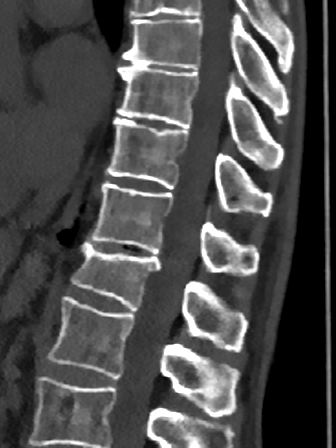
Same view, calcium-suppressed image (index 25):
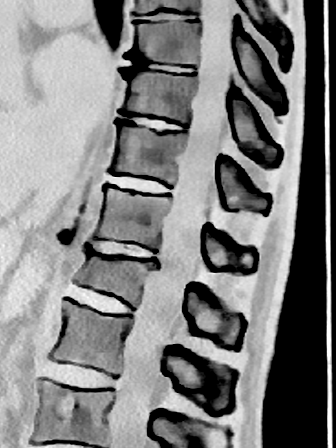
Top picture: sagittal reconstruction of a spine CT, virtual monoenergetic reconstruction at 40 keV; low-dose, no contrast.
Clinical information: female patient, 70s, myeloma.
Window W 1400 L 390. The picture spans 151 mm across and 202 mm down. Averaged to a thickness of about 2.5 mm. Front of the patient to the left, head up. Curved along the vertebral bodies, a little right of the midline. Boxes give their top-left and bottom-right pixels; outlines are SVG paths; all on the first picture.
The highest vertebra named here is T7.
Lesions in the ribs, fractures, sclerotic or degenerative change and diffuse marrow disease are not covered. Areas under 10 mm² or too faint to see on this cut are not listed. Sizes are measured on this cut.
Levels shown: T7 to L2.
Lesions:
1.4 x 0.7 cm focal osteolytic lesion, at x1=127 y1=134 x2=141 y2=165. Focal osteolytic lesion, 1.4 x 0.8 cm, in 2 parts (size of the first), x1=56 y1=395 x2=73 y2=425 and x1=43 y1=387 x2=53 y2=405.
In all, two focal osteolytic lesions on this image.